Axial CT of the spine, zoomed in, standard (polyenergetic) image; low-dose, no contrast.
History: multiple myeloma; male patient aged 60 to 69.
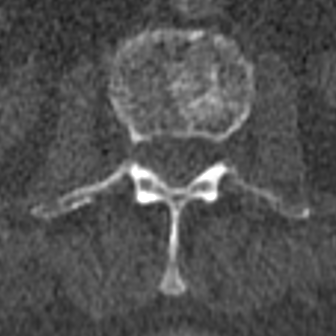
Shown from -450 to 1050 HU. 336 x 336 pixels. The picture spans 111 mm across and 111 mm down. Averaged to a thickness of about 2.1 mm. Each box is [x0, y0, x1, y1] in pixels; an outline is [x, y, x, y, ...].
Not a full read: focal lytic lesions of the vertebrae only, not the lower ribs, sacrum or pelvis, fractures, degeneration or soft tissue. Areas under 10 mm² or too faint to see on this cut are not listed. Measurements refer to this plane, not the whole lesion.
Lumbar spine.
Level: L2.
Vertebra: [34, 28, 308, 293].
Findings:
- 10 x 5 mm focal osteolytic lesion, at [206, 114, 233, 131].